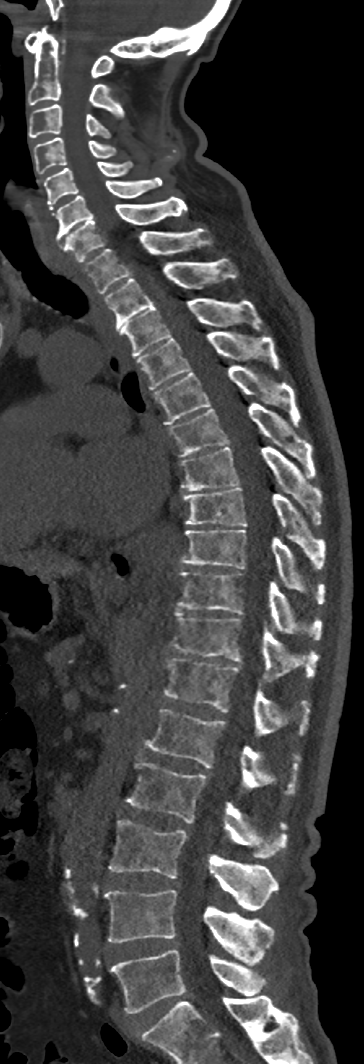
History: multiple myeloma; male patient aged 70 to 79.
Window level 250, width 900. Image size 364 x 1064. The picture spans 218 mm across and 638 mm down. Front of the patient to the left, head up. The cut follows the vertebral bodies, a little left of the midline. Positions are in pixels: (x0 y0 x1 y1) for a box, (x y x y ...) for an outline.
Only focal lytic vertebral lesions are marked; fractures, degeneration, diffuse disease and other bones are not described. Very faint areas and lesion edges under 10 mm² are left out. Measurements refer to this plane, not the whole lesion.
Sagittal reconstruction of a spine CT, conventional image; unenhanced low-dose dual-energy scan.
The image shows C1 to L5.
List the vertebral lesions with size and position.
Lytic lesion, 18 x 9 mm, in 2 parts (size of the first), (38 54 53 82) and (36 87 43 96). Lytic lesion, 5 x 4 mm, at (43 42 50 49). 13 x 8 mm lytic lesion, at (33 112 45 131). Lytic lesion, 14 x 6 mm, at (38 147 48 170). Lytic lesion, 4 x 3 mm, at (77 242 82 248). 7 x 4 mm lytic lesion, at (119 306 129 312). Lytic lesion, 6 x 3 mm, at (137 299 146 303). Lytic lesion, 6 x 5 mm, at (137 335 145 345). 10 x 7 mm lytic lesion, at (150 356 161 372). 9 x 5 mm lytic lesion, at (168 401 180 413). Lytic lesion, 10 x 8 mm, at (180 395 196 407). 8 x 5 mm lytic lesion, at (188 436 200 444). 14 x 10 mm lytic lesion, at (196 498 213 520). Lytic lesion, 8 x 4 mm, at (188 575 198 584). Lytic lesion, 8 x 6 mm, at (234 576 244 587). 5 x 4 mm lytic lesion, at (197 621 205 627). 14 x 10 mm lytic lesion, at (177 662 193 685). 6 x 3 mm lytic lesion, at (206 694 215 699). Lytic lesion, 17 x 8 mm, at (158 720 172 747).
Summary: 19 lytic lesions.